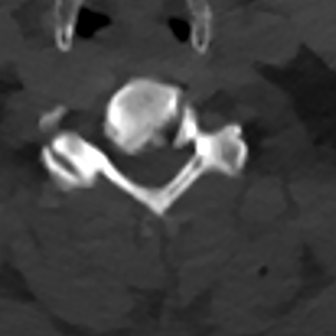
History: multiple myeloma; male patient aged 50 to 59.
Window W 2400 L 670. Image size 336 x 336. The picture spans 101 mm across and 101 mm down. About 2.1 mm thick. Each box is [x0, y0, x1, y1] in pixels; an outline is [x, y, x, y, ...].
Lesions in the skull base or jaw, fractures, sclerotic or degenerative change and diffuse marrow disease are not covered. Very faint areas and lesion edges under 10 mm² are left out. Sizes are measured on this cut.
Spine CT, axial close-up, monoenergetic 40 keV image; unenhanced low-dose dual-energy scan.
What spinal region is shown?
Region: cervical spine.
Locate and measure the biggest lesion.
No focal lytic lesion is marked on this image.